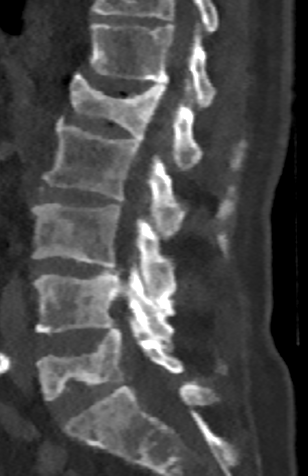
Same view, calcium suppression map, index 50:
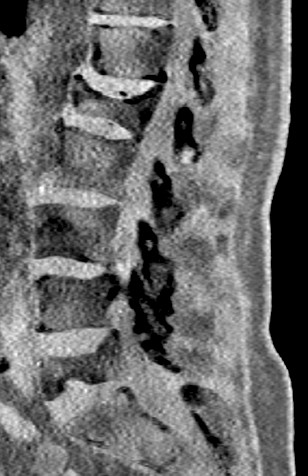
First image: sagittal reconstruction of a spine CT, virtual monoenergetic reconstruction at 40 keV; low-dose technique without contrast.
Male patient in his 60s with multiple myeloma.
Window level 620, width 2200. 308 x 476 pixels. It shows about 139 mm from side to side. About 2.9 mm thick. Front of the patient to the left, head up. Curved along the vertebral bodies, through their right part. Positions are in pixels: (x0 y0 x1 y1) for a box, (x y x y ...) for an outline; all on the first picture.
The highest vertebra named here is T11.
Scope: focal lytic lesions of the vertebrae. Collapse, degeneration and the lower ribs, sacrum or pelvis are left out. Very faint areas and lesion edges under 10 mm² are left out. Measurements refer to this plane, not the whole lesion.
The image shows T11 to L5.
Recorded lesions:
[{"label": "osteolytic lesion", "size": "18 by 6 mm", "location": "seen as 2 separate areas, of which the first was measured, outline (61 212 77 212 87 219 94 220 97 227 86 228 83 225 77 227 71 219 66 218) and (41 222 53 244)"},
{"label": "osteolytic lesion", "size": "23 by 14 mm", "location": "(46 284 79 327)"}]